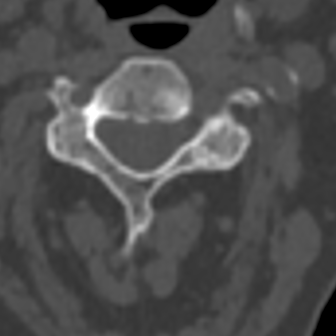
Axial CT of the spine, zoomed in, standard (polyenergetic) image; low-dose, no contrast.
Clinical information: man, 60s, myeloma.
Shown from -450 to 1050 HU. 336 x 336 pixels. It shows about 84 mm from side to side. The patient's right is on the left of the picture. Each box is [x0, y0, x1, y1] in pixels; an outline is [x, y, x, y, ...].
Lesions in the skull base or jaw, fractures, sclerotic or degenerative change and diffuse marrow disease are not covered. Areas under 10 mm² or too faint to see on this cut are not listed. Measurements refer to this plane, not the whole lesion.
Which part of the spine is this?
Cervical spine.
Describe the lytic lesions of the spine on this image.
No lytic lesion is recorded on this cut.